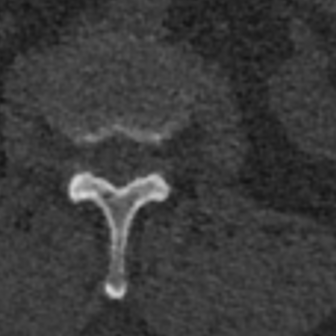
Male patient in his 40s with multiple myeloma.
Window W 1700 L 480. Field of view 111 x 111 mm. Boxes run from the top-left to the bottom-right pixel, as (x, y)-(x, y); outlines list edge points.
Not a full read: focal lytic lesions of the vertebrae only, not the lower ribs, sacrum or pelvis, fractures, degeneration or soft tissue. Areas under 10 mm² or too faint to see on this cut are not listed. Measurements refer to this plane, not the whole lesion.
Axial CT of the spine, zoomed in, standard (polyenergetic) image; low-dose, no contrast.
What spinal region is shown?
The slice lies in the lumbar spine.
The vertebra's cross-section is at (68, 124)-(170, 298).
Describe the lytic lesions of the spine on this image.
No focal lytic lesion is marked on this image.